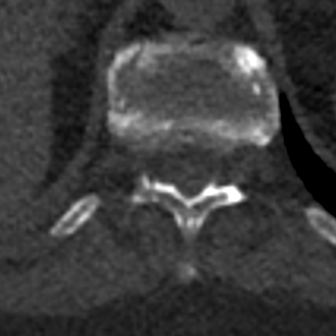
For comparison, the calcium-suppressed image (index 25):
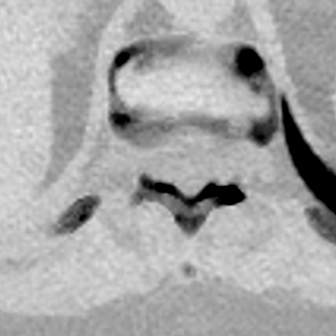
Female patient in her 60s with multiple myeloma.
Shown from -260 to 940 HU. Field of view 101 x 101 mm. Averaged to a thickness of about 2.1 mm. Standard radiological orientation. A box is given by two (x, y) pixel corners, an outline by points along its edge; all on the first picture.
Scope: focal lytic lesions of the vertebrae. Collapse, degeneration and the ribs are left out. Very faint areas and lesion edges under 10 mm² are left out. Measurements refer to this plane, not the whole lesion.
Top picture: transverse CT image centered on the spine, conventional image; low-dose, no contrast.
Thoracic spine.
Levels in the slice: T11 and T12.
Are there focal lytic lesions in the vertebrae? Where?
No lytic lesion is recorded on this cut.